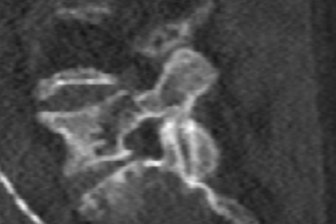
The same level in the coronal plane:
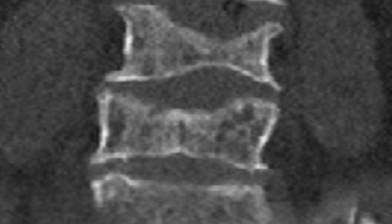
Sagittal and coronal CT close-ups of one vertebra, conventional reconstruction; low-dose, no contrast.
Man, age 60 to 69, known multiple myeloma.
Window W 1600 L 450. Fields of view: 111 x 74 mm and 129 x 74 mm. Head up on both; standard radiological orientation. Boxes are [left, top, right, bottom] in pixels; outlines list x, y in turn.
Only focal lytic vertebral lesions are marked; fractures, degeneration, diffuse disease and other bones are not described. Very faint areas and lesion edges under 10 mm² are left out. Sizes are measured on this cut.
Lumbar spine.
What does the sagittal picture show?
| Label | Size on this cut | Position |
|---|---|---|
| focal lytic lesion | 8 mm | [95, 125, 112, 147] |
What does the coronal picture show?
| Finding | Size | Location |
|---|---|---|
| focal lytic lesion | 9 mm | [106, 122, 122, 146] |
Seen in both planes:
The lesion at [95, 125, 112, 147] (sagittal) is the one at [106, 122, 122, 146] (coronal): 6 mm front to back, 5 mm side to side, 8 mm tall.